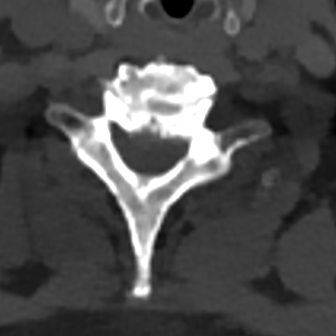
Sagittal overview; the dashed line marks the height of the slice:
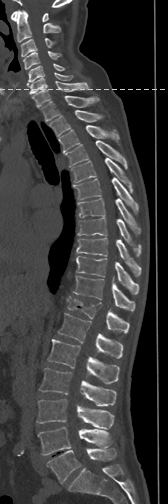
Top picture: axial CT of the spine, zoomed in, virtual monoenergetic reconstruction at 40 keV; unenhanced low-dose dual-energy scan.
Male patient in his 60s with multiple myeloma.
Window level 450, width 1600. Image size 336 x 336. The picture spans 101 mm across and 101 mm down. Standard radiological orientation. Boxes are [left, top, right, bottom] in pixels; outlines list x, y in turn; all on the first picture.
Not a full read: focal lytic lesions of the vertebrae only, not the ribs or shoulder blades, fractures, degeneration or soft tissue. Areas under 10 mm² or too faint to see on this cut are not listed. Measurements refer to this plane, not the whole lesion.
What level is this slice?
Levels in the slice: C6 and C7.
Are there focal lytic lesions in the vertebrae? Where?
No focal lytic lesion is marked on this image.